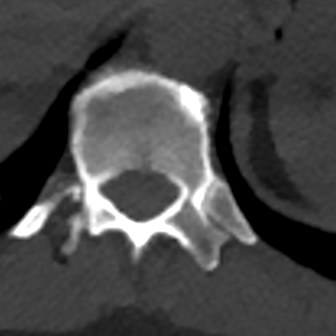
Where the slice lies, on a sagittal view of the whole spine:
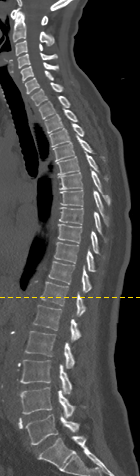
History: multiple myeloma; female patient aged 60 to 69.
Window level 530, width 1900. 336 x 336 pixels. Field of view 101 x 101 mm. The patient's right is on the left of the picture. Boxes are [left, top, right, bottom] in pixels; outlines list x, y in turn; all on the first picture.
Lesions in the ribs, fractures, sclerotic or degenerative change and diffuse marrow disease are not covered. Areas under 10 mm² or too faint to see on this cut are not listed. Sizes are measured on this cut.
Top picture: axial CT slice, enlarged on the vertebra, virtual monoenergetic reconstruction at 40 keV; non-contrast, dual-layer spectral CT.
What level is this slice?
The slice passes through T12.
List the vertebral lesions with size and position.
No lytic lesion was outlined on this cut.